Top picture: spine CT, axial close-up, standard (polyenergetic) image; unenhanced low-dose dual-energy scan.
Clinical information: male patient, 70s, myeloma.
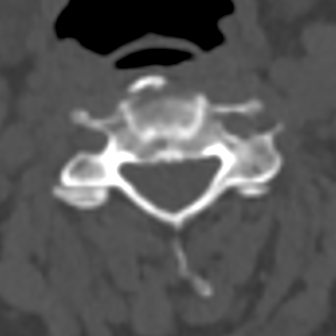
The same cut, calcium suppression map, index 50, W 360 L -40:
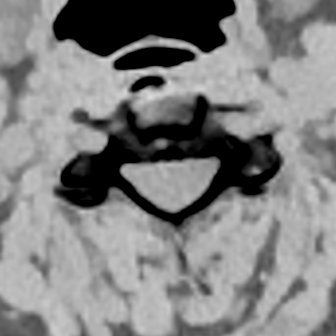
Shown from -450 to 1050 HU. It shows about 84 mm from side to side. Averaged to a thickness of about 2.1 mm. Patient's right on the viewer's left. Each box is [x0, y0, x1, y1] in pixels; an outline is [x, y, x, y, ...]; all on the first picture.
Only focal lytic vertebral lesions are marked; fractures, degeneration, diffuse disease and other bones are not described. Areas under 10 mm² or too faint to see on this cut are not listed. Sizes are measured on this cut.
Region: cervical spine.
Vertebra: [61, 77, 283, 228].
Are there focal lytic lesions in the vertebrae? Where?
No focal lytic lesion is marked on this image.